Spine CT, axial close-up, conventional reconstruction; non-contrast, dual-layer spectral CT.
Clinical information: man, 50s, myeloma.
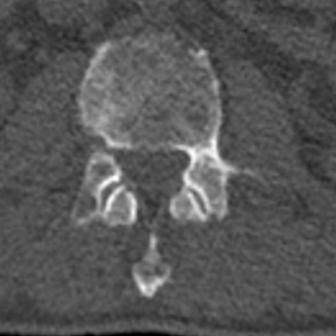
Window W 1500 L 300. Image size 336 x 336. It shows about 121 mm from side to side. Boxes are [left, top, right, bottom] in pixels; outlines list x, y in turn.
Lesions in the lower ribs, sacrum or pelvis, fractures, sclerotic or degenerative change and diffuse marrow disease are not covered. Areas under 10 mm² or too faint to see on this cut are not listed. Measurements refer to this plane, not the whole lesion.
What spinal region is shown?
Lumbar spine.
Vertebra: [70, 35, 236, 224].
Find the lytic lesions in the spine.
0.7 x 0.3 cm focal lytic lesion, at [157, 103, 164, 121].
0.9 x 0.6 cm focal lytic lesion, at [173, 44, 189, 68].
1.0 x 0.8 cm focal lytic lesion, at [186, 107, 208, 130].